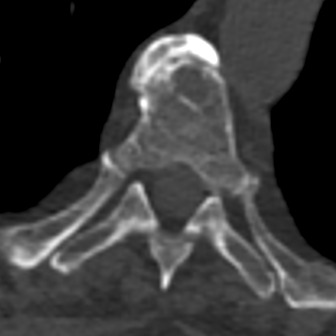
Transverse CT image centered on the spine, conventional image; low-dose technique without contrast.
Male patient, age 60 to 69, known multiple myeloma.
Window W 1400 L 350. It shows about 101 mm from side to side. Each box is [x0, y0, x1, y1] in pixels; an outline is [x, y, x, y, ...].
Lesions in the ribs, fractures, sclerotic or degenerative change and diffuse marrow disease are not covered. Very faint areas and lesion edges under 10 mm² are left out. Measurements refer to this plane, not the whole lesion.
Region: thoracic spine.
Levels in the slice: T4, T5 and T6.
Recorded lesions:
- 16 x 9 mm focal lytic lesion, at [177, 67, 221, 102].